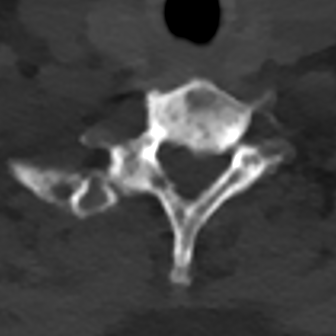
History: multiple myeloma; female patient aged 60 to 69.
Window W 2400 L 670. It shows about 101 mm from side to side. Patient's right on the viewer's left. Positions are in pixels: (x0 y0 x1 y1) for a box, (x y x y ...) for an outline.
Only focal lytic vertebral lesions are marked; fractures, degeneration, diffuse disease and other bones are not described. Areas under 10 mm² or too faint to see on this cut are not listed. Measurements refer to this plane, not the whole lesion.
Axial CT of the spine, zoomed in, monoenergetic 40 keV image; low-dose, no contrast.
Cervical and thoracic spine.
Levels in the slice: C6, C7 and T1.
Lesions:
0.9 x 0.5 cm lytic lesion, at (187 91 215 106).
Total: one lytic lesion.